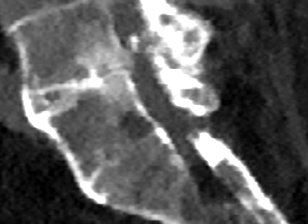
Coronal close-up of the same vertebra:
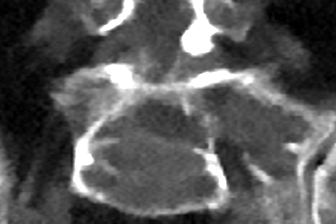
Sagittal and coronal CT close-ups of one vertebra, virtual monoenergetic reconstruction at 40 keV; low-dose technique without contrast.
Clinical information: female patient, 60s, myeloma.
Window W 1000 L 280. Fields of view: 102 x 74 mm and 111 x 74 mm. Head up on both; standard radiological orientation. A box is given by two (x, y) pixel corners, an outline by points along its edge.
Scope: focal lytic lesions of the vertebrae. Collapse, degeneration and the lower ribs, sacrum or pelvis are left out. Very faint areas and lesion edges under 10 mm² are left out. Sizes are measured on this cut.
Lumbar spine.
The pictures are centered on L5. Neighbors in view: L4.
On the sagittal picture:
19 x 12 mm lytic lesion, in 2 parts (size of the first), (23, 16)-(65, 73) and (63, 2)-(99, 33). Lytic lesion, 10 x 8 mm, at (120, 110)-(151, 137).
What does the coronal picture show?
21 x 10 mm lytic lesion, at (137, 101)-(199, 138). Lytic lesion, 9 x 6 mm, at (206, 87)-(231, 105).
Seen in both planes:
Sagittal (120, 110)-(151, 137) matches coronal (137, 101)-(199, 138); AP 10 mm, transverse 21 mm, craniocaudal 12 mm.